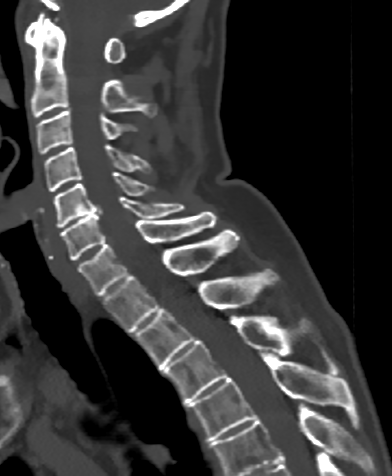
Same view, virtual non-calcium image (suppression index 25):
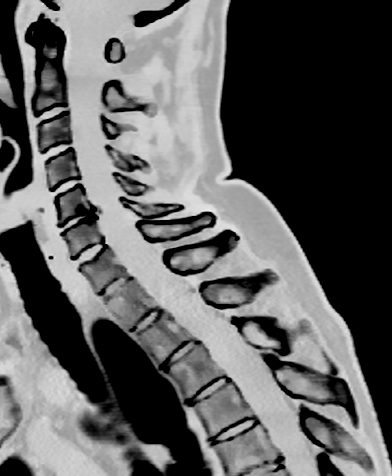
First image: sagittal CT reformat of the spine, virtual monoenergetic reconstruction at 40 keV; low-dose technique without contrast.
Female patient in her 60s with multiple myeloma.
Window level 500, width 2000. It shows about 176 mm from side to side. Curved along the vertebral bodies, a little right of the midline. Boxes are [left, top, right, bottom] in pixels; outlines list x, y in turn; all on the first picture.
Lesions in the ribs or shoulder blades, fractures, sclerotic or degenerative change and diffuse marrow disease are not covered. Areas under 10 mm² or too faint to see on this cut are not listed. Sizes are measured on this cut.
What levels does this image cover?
Levels shown: C1 to T6.
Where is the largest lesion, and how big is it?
16 x 6 mm focal osteolytic lesion, outline [246, 327, 255, 328, 259, 334, 264, 334, 267, 340, 277, 341, 277, 343, 274, 345, 254, 343, 249, 340, 244, 332].
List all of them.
9 x 5 mm focal osteolytic lesion, at [41, 71, 52, 90].
6 x 3 mm focal osteolytic lesion, in 2 parts (size of the first), [169, 324, 180, 330] and [146, 329, 158, 337].
16 x 6 mm focal osteolytic lesion, outline [246, 327, 255, 328, 259, 334, 264, 334, 267, 340, 277, 341, 277, 343, 274, 345, 254, 343, 249, 340, 244, 332].
14 x 4 mm focal osteolytic lesion, at [201, 404, 217, 430].
13 x 5 mm focal osteolytic lesion, at [233, 455, 259, 472].